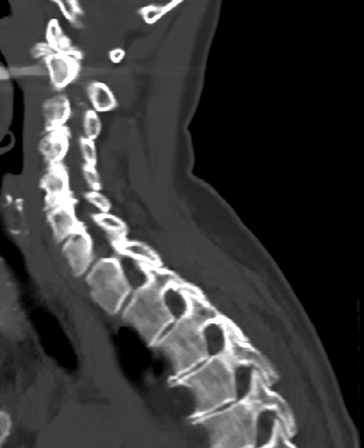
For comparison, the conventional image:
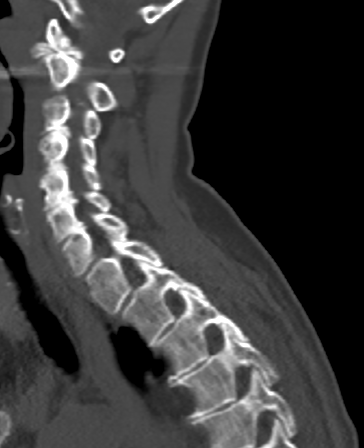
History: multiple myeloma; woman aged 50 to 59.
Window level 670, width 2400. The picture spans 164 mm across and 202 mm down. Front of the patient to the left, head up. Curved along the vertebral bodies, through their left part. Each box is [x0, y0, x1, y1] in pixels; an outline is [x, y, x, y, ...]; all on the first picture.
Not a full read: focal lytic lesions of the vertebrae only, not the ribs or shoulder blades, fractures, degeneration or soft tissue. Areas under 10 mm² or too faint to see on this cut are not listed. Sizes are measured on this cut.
First image: sagittal reconstruction of a spine CT, virtual monoenergetic reconstruction at 40 keV; low-dose technique without contrast.
Vertebrae in view: C1 to T6.
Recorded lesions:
No lytic lesion is recorded on this cut.